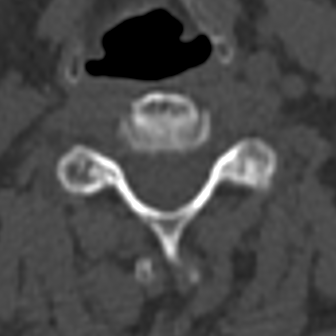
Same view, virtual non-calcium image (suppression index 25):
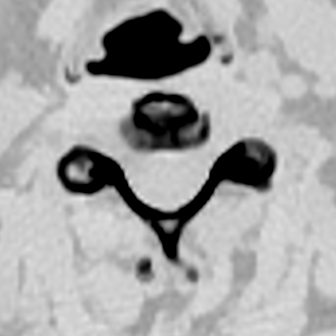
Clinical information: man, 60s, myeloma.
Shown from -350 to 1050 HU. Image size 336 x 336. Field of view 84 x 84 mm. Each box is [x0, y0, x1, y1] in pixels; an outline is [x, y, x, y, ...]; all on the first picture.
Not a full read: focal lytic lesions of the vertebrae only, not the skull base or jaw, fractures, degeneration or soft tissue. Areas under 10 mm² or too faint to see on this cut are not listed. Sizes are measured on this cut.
First image: spine CT, axial close-up, conventional image; low-dose, no contrast.
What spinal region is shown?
The slice lies in the cervical spine.
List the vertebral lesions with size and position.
No lytic lesion was outlined on this cut.